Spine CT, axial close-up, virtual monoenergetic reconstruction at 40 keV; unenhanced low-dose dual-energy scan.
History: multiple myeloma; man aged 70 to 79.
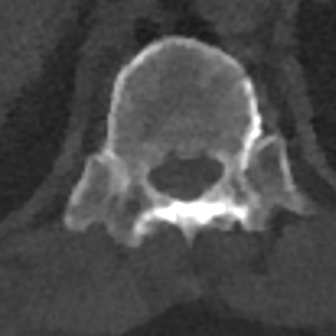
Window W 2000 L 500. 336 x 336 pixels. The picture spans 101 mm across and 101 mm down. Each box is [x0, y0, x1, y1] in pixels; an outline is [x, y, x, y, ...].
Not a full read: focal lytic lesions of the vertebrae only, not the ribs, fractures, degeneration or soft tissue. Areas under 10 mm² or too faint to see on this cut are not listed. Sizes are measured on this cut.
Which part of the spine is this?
Thoracic spine.
Vertebra: [104, 39, 269, 243].
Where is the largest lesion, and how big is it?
9 mm focal osteolytic lesion, at [124, 189, 139, 216].
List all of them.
- 9 mm focal osteolytic lesion, at [124, 189, 139, 216].
- 6 mm focal osteolytic lesion, at [232, 180, 243, 197].